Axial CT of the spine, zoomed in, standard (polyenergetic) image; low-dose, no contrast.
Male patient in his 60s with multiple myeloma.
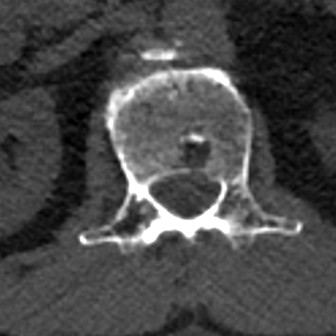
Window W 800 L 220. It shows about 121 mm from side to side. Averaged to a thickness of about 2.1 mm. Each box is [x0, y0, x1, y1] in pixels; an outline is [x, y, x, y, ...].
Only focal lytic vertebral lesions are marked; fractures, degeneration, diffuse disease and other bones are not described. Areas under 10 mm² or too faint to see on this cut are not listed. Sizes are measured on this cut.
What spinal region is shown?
The slice lies in the lumbar spine.
Vertebra: [80, 52, 302, 251].
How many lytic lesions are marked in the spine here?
Two focal osteolytic lesions.
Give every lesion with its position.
Focal osteolytic lesion, 13 mm, at [116, 204, 144, 232].
Focal osteolytic lesion, 12 mm, at [181, 141, 209, 167].